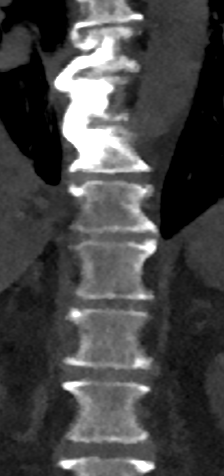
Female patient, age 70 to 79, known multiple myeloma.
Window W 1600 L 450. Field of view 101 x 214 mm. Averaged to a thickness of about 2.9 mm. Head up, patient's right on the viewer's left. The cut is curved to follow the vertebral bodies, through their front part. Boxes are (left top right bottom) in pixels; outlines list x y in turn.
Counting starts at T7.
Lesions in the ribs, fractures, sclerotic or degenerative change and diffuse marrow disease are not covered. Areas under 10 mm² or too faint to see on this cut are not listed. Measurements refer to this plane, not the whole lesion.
Coronal CT reformat of the spine, 40 keV virtual monoenergetic image; low-dose, no contrast.
Levels shown: T7 to L3.
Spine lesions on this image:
No lytic lesion is recorded on this cut.